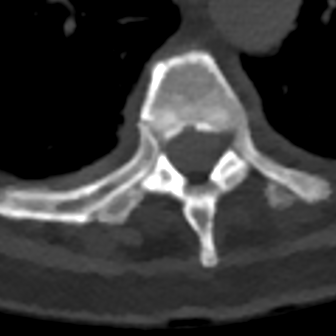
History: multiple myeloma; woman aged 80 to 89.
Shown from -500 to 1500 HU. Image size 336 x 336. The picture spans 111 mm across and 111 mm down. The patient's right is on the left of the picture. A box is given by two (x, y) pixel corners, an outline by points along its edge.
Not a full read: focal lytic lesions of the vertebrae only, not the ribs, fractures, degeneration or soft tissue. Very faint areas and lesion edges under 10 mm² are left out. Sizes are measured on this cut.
Spine CT, axial close-up, virtual monoenergetic reconstruction at 40 keV; low-dose, no contrast.
The slice lies in the thoracic spine.
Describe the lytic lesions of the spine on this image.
No lytic lesion is recorded on this cut.